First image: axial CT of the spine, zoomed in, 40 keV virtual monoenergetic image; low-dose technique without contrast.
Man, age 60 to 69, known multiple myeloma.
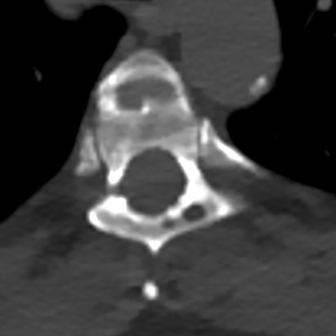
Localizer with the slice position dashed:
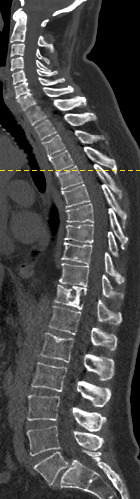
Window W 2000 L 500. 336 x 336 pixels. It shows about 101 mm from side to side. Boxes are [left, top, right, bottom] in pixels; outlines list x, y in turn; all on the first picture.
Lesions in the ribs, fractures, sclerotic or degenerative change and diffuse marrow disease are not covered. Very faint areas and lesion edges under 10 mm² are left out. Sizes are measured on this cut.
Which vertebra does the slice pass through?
Levels in the slice: T4 and T5.
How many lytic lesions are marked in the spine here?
One focal osteolytic lesion.
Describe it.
Focal osteolytic lesion, 6 x 4 mm, at [185, 205, 203, 220].